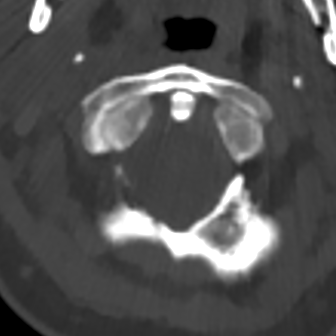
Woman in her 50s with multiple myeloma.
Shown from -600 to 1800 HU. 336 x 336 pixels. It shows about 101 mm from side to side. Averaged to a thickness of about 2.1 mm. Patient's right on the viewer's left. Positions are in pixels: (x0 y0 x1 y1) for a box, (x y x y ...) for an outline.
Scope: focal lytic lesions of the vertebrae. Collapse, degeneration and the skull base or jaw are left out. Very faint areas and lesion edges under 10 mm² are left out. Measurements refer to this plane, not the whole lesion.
Axial CT of the spine, zoomed in, 40 keV virtual monoenergetic image; low-dose technique without contrast.
Levels in the slice: C1 and C2.
C1 lies at (82 64 271 152).
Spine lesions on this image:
No lytic lesion is recorded on this cut.